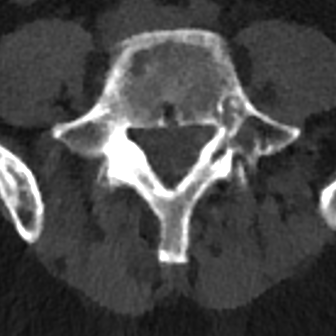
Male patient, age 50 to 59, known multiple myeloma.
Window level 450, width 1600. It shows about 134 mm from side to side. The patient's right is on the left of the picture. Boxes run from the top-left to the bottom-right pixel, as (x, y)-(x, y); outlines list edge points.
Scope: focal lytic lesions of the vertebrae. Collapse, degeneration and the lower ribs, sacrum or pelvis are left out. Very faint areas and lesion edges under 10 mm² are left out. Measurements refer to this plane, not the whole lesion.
Spine CT, axial close-up, monoenergetic 40 keV image; low-dose, no contrast.
Region: lumbar spine.
Vertebra: (54, 30)-(299, 263).
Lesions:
| Label | Size on this cut | Position |
|---|---|---|
| osteolytic lesion | 1.2 x 0.6 cm | (132, 50)-(148, 76) |
| osteolytic lesion | 1.1 x 0.5 cm | (162, 104)-(177, 127) |
| osteolytic lesion | 1.3 x 0.5 cm | (247, 116)-(276, 137) |